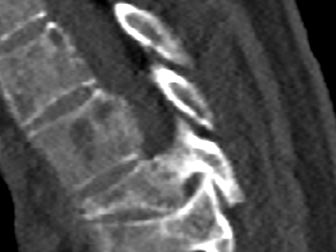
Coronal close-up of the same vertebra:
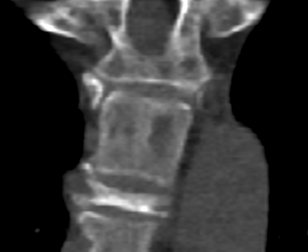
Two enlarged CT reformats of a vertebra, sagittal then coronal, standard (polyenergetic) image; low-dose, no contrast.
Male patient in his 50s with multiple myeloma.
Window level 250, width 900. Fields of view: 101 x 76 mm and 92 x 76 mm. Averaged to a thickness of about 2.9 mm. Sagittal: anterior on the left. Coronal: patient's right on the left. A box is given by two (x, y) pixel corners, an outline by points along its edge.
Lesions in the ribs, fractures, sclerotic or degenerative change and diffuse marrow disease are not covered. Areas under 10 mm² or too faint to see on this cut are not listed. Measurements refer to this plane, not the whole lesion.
Region: thoracic spine.
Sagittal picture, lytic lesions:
- 7 mm focal lytic lesion, outline (16, 94) (28, 94) (32, 97) (33, 106) (26, 114) (18, 111) (14, 104).
- 5 mm focal lytic lesion, at (50, 31)-(62, 44).
- 14 mm focal lytic lesion, outline (78, 118) (88, 120) (94, 135) (94, 156) (89, 162) (83, 159) (70, 135) (71, 126).
- 6 mm focal lytic lesion, at (95, 102)-(111, 119).
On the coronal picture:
6 mm focal lytic lesion, at (106, 59)-(124, 74).
5 mm focal lytic lesion, at (181, 58)-(196, 70).
13 mm focal lytic lesion, outline (161, 115) (173, 117) (170, 122) (173, 135) (163, 155) (158, 157) (148, 137) (151, 133) (151, 123).
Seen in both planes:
The lesion at (70, 118)-(94, 162) (sagittal) is the one at (148, 115)-(173, 157) (coronal).